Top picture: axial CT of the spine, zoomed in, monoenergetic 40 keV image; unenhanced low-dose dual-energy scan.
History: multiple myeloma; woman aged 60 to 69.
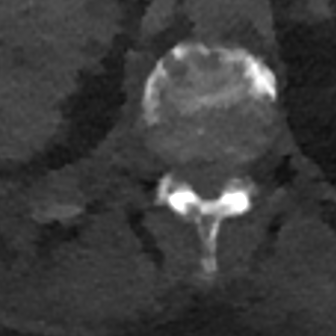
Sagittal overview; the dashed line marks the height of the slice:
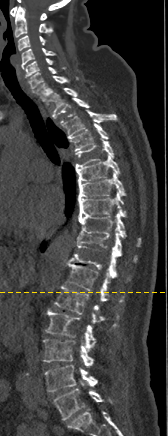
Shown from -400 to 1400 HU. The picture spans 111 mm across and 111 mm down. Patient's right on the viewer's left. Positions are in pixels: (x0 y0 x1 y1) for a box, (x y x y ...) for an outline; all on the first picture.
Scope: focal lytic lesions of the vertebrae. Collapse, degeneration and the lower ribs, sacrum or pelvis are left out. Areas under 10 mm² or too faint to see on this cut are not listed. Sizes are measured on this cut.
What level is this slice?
Levels in the slice: T12 and L1.
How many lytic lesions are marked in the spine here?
One focal osteolytic lesion.
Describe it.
8 mm focal osteolytic lesion, in 2 parts (size of the first), (167 61 188 79) and (198 52 218 68).